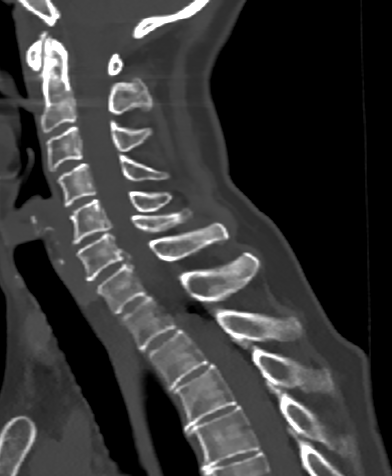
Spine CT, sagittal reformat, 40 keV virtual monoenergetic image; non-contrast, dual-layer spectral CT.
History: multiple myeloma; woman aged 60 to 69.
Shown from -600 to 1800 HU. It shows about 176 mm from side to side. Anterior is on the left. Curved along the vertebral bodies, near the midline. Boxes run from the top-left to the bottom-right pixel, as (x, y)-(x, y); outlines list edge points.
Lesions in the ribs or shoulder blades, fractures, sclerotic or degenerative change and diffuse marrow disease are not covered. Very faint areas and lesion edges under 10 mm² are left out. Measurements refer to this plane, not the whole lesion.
The image shows C1 to T5.
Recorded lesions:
[{"label": "focal lytic lesion", "size": "8 x 4 mm", "location": "(78, 214)-(87, 232)"},
{"label": "focal lytic lesion", "size": "8 x 6 mm", "location": "(272, 365)-(288, 378)"}]